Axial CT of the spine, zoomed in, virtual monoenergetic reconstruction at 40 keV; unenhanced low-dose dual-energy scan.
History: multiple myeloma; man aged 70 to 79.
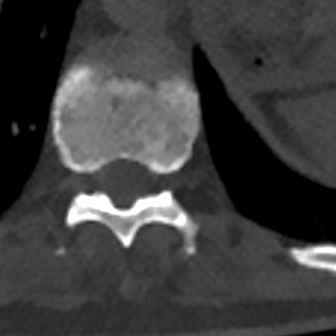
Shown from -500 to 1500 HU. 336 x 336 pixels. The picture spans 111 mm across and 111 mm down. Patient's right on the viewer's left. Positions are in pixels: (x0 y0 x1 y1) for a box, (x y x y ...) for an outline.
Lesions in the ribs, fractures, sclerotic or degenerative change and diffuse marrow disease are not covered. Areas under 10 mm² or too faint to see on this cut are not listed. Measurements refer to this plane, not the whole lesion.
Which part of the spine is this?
The slice lies in the thoracic spine.
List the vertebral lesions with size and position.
No lytic lesion was outlined on this cut.